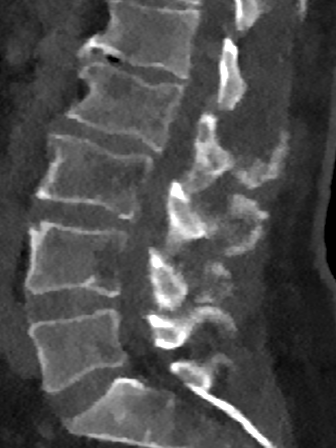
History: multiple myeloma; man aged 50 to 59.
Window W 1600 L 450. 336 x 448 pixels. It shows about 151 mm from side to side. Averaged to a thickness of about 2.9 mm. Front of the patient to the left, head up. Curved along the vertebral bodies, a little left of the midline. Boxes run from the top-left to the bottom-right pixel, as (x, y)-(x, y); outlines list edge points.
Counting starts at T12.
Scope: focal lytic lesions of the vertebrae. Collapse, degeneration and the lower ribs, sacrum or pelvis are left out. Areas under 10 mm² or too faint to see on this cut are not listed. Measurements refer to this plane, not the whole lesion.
Spine CT, sagittal reformat, 40 keV virtual monoenergetic image; non-contrast, dual-layer spectral CT.
Levels shown: T12 to L5.
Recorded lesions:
No lytic lesion is recorded on this cut.